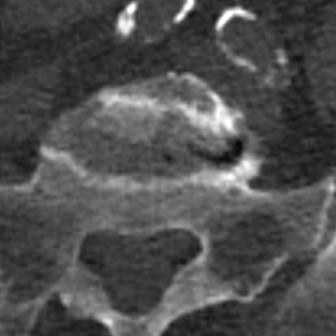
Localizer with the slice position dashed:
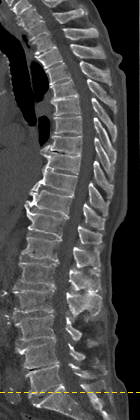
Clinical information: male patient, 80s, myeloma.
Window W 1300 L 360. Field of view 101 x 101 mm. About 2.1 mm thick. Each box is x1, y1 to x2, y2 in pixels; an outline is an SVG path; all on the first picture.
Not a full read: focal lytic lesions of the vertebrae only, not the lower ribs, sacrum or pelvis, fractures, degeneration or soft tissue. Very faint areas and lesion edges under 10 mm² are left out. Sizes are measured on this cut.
Top picture: transverse CT image centered on the spine, conventional image; unenhanced low-dose dual-energy scan.
Level: L5.
Vertebra: x1=94 y1=72 x2=241 y2=143.
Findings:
No lytic lesion was outlined on this cut.